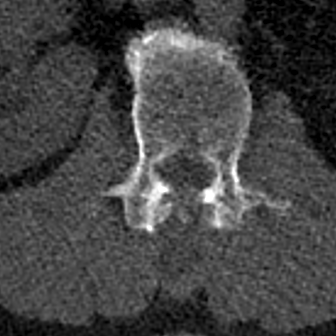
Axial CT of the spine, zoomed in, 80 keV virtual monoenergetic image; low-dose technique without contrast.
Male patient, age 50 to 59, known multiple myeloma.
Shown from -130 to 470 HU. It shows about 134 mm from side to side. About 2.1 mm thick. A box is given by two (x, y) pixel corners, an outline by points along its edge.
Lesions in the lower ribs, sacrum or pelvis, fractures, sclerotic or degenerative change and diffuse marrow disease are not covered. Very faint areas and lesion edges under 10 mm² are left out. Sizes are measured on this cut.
The slice lies in the lumbar spine.
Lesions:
Lytic lesion, 7 mm, at (218, 150)-(229, 166).